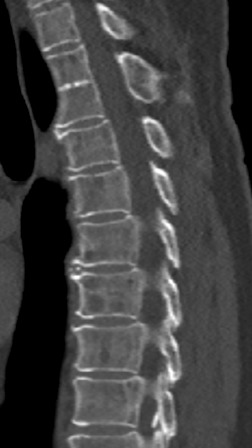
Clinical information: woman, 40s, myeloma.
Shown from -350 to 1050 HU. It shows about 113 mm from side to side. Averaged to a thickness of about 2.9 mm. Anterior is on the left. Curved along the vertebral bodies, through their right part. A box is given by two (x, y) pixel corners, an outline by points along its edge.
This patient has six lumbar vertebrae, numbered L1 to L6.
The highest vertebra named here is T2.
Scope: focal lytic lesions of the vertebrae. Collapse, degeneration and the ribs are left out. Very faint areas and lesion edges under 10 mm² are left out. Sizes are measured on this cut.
Sagittal CT reformat of the spine, conventional image; unenhanced low-dose dual-energy scan.
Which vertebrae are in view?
Vertebrae in view: T2 to T11.
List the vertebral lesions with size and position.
5 x 4 mm focal lytic lesion, at (93, 177)-(102, 186).
4 x 2 mm focal lytic lesion, at (86, 250)-(91, 258).
8 x 6 mm focal lytic lesion, at (90, 296)-(102, 312).
5 x 4 mm focal lytic lesion, at (113, 301)-(123, 310).
9 x 5 mm focal lytic lesion, at (99, 344)-(109, 362).